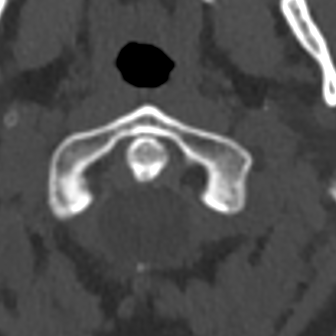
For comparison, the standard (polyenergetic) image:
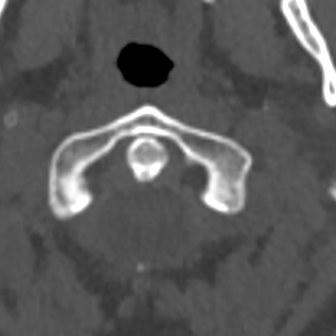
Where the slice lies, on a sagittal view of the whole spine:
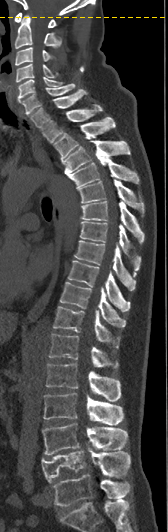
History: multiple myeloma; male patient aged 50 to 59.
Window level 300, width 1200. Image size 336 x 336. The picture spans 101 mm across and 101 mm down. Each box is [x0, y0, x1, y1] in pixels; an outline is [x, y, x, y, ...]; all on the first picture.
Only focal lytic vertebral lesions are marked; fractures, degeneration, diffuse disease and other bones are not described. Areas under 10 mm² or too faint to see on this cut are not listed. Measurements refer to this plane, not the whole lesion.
Top picture: axial CT slice, enlarged on the vertebra, virtual monoenergetic reconstruction at 80 keV; low-dose, no contrast.
Levels in the slice: C1 and C2.
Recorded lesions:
No focal lytic lesion is marked on this image.